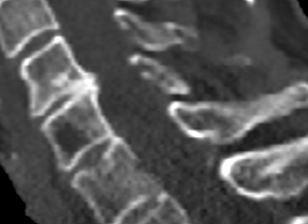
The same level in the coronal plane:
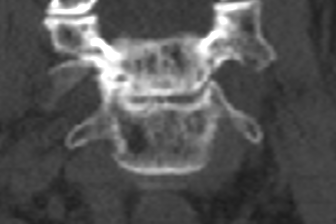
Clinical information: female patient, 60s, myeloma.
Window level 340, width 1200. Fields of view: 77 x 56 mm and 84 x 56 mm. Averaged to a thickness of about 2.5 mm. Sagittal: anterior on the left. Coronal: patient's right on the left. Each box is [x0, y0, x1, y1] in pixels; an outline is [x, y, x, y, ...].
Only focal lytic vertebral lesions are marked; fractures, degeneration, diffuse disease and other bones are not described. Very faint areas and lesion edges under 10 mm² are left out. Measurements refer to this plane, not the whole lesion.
Two enlarged CT reformats of a vertebra, sagittal then coronal, conventional image; low-dose technique without contrast.
The pictures show the cervical and thoracic spine.
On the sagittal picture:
| Label | Size on this cut | Position |
|---|---|---|
| focal lytic lesion | 8 x 6 mm | [55, 123, 87, 152] |
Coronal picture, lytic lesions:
| Finding | Size | Location |
|---|---|---|
| focal lytic lesion | 11 x 6 mm | [121, 120, 153, 154] |
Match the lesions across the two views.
The lesion at [55, 123, 87, 152] (sagittal) is the one at [121, 120, 153, 154] (coronal): 8 mm front to back, 8 mm side to side, 9 mm tall.